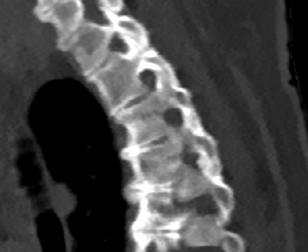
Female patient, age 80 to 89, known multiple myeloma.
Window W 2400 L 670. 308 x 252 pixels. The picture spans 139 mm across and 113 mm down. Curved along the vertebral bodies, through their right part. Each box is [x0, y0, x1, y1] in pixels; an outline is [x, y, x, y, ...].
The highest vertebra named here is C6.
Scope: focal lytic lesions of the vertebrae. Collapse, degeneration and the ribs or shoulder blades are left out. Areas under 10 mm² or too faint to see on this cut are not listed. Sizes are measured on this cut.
Spine CT, sagittal reformat, monoenergetic 40 keV image; non-contrast, dual-layer spectral CT.
The image shows C6 to T6.
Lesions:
No lytic lesion is recorded on this cut.